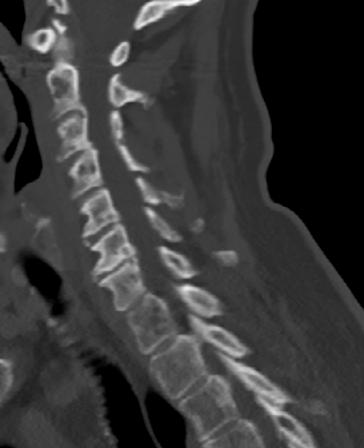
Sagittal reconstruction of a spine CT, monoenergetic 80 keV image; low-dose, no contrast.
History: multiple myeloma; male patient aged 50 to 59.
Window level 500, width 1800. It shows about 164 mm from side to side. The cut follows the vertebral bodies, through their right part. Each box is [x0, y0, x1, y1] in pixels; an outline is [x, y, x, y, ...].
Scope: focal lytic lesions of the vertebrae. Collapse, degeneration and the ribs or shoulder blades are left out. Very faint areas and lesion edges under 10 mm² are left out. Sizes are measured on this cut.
The image shows C1 to T4.
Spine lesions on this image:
| Finding | Size | Location |
|---|---|---|
| focal lytic lesion | 9 mm | [53, 78, 67, 97] |
| focal lytic lesion | 8 mm | [150, 308, 160, 325] |
| focal lytic lesion | 5 mm | [154, 328, 164, 334] |
| focal lytic lesion | 10 mm | [167, 358, 185, 374] |
| focal lytic lesion | 18 mm | outline [205, 393, 210, 395, 210, 398, 214, 400, 215, 405, 223, 413, 223, 417, 210, 429, 203, 428, 204, 420, 199, 414, 186, 409, 186, 404, 190, 400, 204, 399] |
| focal lytic lesion | partly shown | [228, 431, 242, 447] |
| focal lytic lesion | 5 mm | [279, 418, 288, 426] |